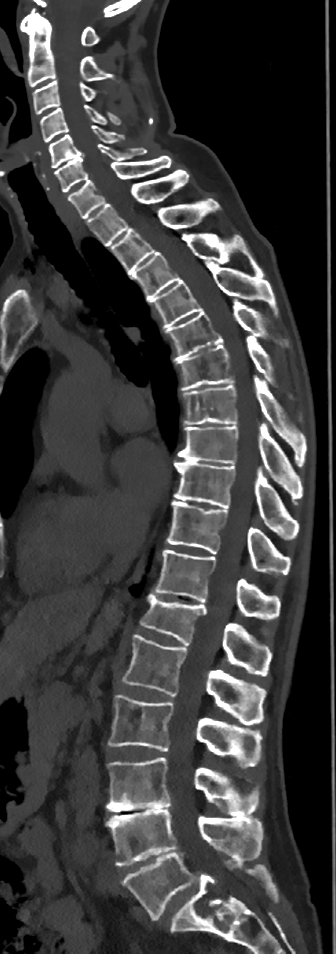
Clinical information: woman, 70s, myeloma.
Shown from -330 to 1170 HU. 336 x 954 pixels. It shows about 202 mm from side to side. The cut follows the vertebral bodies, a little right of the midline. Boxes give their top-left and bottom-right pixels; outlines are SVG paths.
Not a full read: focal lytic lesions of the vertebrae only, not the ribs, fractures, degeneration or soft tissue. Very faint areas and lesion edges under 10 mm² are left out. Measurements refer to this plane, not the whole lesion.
Spine CT, sagittal reformat, virtual monoenergetic reconstruction at 40 keV; low-dose, no contrast.
The image shows C1 to L5.
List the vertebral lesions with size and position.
[{"label": "lytic lesion", "size": "0.7 x 0.5 cm", "location": "x1=35 y1=54 x2=43 y2=64"},
{"label": "lytic lesion", "size": "0.7 x 0.5 cm", "location": "x1=117 y1=244 x2=128 y2=252"},
{"label": "lytic lesion", "size": "0.7 x 0.4 cm", "location": "x1=134 y1=238 x2=143 y2=245"},
{"label": "lytic lesion", "size": "1.2 x 0.4 cm", "location": "x1=147 y1=268 x2=157 y2=285"},
{"label": "lytic lesion", "size": "1.7 x 0.6 cm", "location": "x1=193 y1=243 x2=218 y2=256"},
{"label": "lytic lesion", "size": "1.5 x 0.4 cm", "location": "x1=160 y1=299 x2=172 y2=320"},
{"label": "lytic lesion", "size": "1.1 x 0.5 cm", "location": "x1=186 y1=340 x2=204 y2=348"},
{"label": "lytic lesion", "size": "1.0 x 0.4 cm", "location": "x1=201 y1=317 x2=209 y2=332"},
{"label": "lytic lesion", "size": "1.3 x 0.7 cm", "location": "x1=196 y1=358 x2=209 y2=378"},
{"label": "lytic lesion", "size": "0.8 x 0.3 cm", "location": "x1=220 y1=364 x2=225 y2=376"},
{"label": "lytic lesion", "size": "1.6 x 1.0 cm", "location": "seen as 2 separate areas, of which the first was measured, x1=198 y1=396 x2=218 y2=416 and x1=190 y1=397 x2=194 y2=415"},
{"label": "lytic lesion", "size": "1.4 x 0.7 cm", "location": "x1=181 y1=513 x2=192 y2=535"},
{"label": "lytic lesion", "size": "1.8 x 1.3 cm", "location": "outline M123 704L127 709H132L136 707L141 708V715L138 722L139 725L136 730H134L132 722L128 719V712L120 715L119 712Z"},
{"label": "lytic lesion", "size": "2.0 x 0.6 cm", "location": "x1=152 y1=764 x2=161 y2=797"},
{"label": "lytic lesion", "size": "0.6 x 0.3 cm", "location": "x1=131 y1=840 x2=136 y2=848"}]